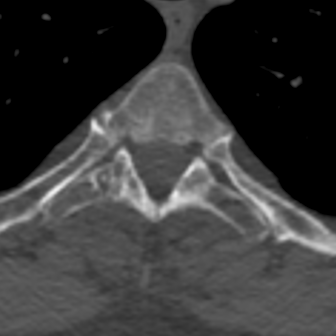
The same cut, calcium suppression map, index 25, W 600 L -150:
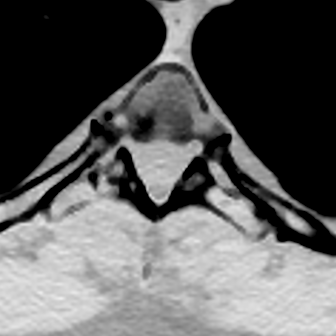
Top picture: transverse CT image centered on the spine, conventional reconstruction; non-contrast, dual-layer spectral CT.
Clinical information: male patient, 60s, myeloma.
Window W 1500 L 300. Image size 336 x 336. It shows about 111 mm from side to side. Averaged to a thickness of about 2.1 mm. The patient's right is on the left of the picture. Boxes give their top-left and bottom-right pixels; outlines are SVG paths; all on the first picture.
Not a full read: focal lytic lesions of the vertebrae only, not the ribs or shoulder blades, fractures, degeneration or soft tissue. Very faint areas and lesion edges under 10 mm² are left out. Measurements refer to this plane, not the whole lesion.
Region: thoracic spine.
Findings:
[{"label": "focal lytic lesion", "size": "4 x 3 mm", "location": "x1=114 y1=114 x2=125 y2=124"}]